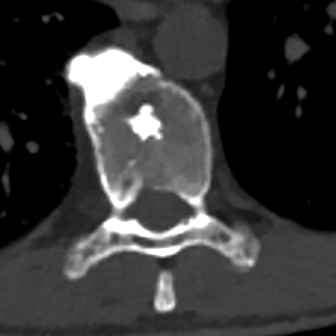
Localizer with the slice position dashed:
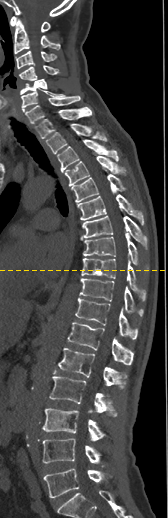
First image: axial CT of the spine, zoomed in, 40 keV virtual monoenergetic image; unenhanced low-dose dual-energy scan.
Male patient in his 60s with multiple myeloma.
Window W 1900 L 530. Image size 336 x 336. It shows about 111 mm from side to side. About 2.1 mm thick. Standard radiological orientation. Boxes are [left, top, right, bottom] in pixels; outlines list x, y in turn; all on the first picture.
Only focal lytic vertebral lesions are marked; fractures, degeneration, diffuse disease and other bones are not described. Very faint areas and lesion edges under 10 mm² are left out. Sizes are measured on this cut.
Levels in the slice: T8 and T9.
Vertebra: [65, 50, 257, 277].
Recorded lesions:
| Label | Size on this cut | Position |
|---|---|---|
| focal lytic lesion | 13 by 7 mm | outline [137, 92, 143, 94, 155, 92, 159, 96, 159, 104, 146, 102, 135, 114, 128, 114, 122, 110, 122, 104] |